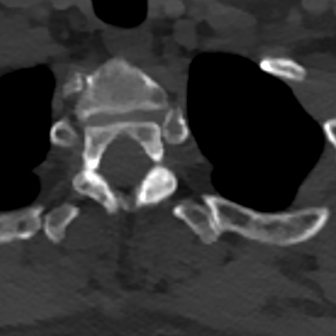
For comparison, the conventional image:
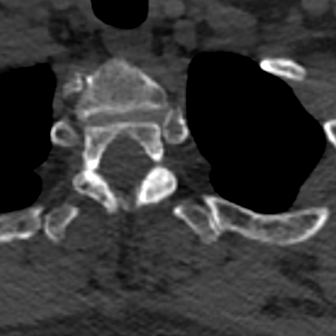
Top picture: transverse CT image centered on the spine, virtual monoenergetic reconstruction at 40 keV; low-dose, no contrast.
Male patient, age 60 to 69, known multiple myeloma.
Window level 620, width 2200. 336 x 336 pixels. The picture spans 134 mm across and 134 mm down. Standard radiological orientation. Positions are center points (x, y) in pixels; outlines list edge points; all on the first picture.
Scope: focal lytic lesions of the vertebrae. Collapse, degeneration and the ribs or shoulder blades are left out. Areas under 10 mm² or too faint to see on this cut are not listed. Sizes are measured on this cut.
The slice lies in the thoracic spine.
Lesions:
[{"label": "focal lytic lesion", "size": "0.4 x 0.3 cm", "location": "center (157, 97)"},
{"label": "focal lytic lesion", "size": "0.5 x 0.4 cm", "location": "center (144, 133)"}]